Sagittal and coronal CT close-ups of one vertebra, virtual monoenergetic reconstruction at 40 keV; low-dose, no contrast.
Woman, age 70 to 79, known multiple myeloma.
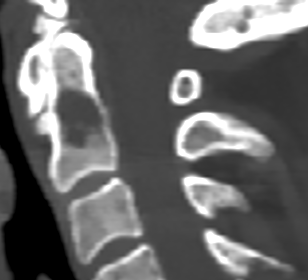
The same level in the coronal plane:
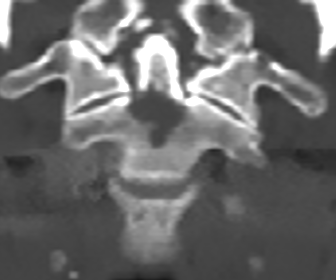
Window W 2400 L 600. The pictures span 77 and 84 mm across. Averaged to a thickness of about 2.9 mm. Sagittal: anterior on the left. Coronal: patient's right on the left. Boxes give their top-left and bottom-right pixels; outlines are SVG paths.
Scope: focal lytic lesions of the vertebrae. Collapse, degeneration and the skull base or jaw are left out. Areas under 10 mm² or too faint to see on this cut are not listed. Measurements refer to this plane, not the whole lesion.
Cervical spine.
Centered on C2. Also in view: C1, C3 and C4.
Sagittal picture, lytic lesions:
[{"label": "lytic lesion", "size": "15 x 10 mm", "location": "x1=56 y1=89 x2=101 y2=148"}]
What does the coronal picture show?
[{"label": "lytic lesion", "size": "15 x 12 mm", "location": "x1=128 y1=88 x2=182 y2=148"}]
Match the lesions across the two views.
The lesion at x1=56 y1=89 x2=101 y2=148 (sagittal) is the one at x1=128 y1=88 x2=182 y2=148 (coronal): 11 mm front to back, 14 mm side to side, 15 mm tall.